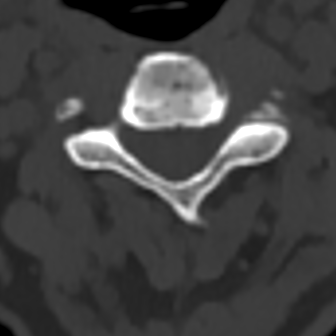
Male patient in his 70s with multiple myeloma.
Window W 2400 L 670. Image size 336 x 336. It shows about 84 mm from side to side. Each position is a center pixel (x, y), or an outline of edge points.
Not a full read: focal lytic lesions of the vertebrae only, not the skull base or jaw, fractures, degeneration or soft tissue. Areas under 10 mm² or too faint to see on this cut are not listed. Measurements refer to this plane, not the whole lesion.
Transverse CT image centered on the spine, 40 keV virtual monoenergetic image; low-dose, no contrast.
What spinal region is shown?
Cervical spine.
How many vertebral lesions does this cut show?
No lytic lesion is recorded on this cut.